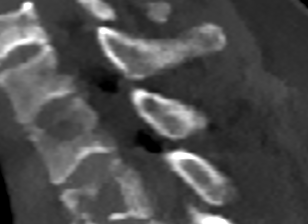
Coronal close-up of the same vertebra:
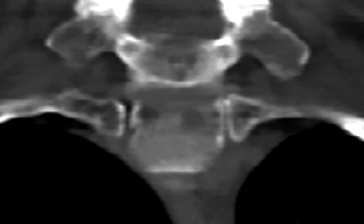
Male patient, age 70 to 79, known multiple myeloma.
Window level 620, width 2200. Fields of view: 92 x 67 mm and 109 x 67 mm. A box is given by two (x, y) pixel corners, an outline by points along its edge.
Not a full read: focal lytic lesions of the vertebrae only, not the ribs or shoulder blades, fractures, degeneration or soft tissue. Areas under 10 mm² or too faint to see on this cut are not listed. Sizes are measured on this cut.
Two enlarged CT reformats of a vertebra, sagittal then coronal, virtual monoenergetic reconstruction at 40 keV; non-contrast, dual-layer spectral CT.
Region: cervical and thoracic spine.
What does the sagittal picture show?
[{"label": "osteolytic lesion", "size": "0.8 x 0.6 cm", "location": "(46, 119)-(71, 140)"},
{"label": "osteolytic lesion", "size": "1.4 x 1.0 cm", "location": "(79, 180)-(125, 220)"}]
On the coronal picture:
[{"label": "osteolytic lesion", "size": "0.6 x 0.4 cm", "location": "(139, 106)-(157, 121)"},
{"label": "osteolytic lesion", "size": "0.7 x 0.5 cm", "location": "(181, 112)-(203, 129)"}]
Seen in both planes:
Sagittal (46, 119)-(71, 140) matches coronal (181, 112)-(203, 129); AP 8 mm, transverse 7 mm, craniocaudal 6 mm.